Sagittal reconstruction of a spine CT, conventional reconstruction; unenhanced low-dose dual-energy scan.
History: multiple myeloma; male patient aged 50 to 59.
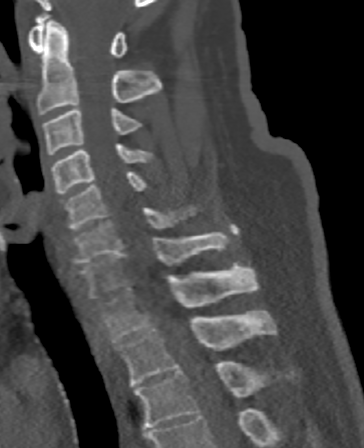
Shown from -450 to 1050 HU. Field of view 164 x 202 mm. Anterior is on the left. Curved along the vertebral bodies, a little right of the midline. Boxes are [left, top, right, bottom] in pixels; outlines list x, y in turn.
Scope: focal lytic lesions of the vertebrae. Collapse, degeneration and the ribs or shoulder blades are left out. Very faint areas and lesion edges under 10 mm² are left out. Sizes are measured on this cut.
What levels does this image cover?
Levels shown: C1 to T4.
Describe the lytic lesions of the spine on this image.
0.8 x 0.3 cm lytic lesion, at [60, 165, 67, 181].